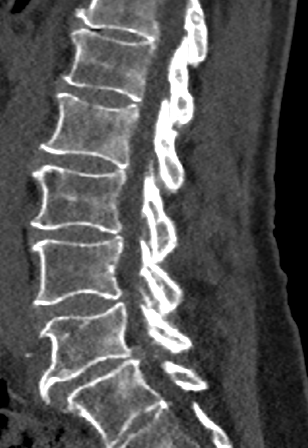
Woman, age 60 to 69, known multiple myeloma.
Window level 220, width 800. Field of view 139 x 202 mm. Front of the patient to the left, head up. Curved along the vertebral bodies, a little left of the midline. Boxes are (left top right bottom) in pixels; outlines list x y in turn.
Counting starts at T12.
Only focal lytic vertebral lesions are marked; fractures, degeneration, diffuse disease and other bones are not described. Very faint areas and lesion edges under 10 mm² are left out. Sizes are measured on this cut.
Spine CT, sagittal reformat, conventional reconstruction; unenhanced low-dose dual-energy scan.
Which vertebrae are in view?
Vertebrae in view: T12 to L5.
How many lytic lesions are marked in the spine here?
Two focal lytic lesions.
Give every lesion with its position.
9 x 6 mm focal lytic lesion, at (45 172 57 192); mean about 30 HU.
5 x 3 mm focal lytic lesion, at (60 353 67 361).